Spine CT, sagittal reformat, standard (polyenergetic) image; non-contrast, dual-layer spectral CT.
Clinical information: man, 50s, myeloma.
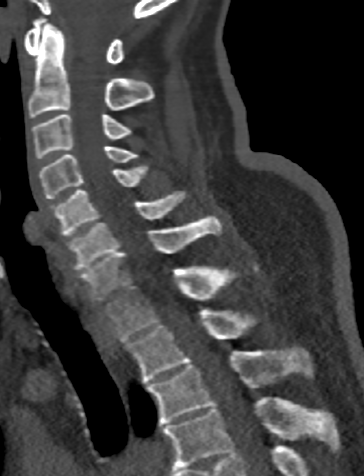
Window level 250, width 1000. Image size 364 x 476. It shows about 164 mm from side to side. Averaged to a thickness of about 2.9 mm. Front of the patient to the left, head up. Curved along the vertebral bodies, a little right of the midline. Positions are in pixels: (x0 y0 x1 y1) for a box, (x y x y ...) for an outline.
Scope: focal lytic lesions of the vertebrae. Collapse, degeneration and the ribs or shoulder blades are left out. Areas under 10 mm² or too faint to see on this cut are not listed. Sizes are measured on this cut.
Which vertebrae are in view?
The image shows C1 to T5.
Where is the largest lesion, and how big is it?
9 x 3 mm lytic lesion, at (66 162 73 180).
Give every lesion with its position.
- 5 x 4 mm lytic lesion, at (48 179 56 188).
- 9 x 3 mm lytic lesion, at (66 162 73 180).